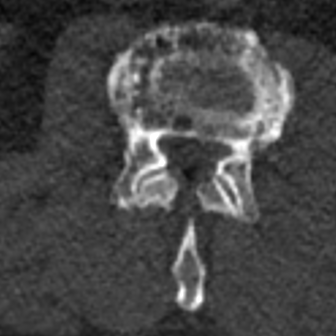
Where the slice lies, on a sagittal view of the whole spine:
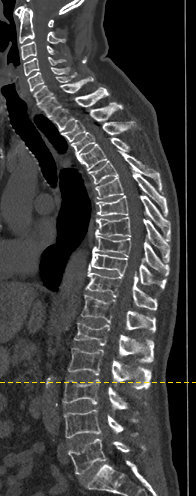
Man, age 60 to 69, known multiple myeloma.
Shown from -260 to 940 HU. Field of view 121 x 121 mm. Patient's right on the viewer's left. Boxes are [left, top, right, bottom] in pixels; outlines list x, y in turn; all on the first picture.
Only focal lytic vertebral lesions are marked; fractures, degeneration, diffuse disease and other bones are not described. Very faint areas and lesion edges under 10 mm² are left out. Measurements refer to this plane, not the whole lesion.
First image: transverse CT image centered on the spine, conventional reconstruction; non-contrast, dual-layer spectral CT.
The slice cuts parts of L2 and L3.
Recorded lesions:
[{"label": "lytic lesion", "size": "21 by 9 mm", "location": "seen as 3 separate areas, of which the first was measured, outline [149, 64, 151, 66, 147, 73, 149, 83, 147, 94, 152, 102, 151, 109, 158, 114, 158, 117, 152, 122, 145, 121, 148, 113, 146, 109, 140, 106, 132, 108, 134, 98, 140, 93, 138, 85, 142, 81, 142, 69], outline [193, 31, 206, 37, 211, 46, 208, 49, 192, 49, 184, 46, 179, 39, 184, 34] and outline [158, 38, 168, 43, 165, 49, 154, 52, 149, 59, 136, 53, 135, 51, 139, 47, 148, 47, 154, 50]"},
{"label": "lytic lesion", "size": "6 by 5 mm", "location": "[175, 115, 190, 128]"}]